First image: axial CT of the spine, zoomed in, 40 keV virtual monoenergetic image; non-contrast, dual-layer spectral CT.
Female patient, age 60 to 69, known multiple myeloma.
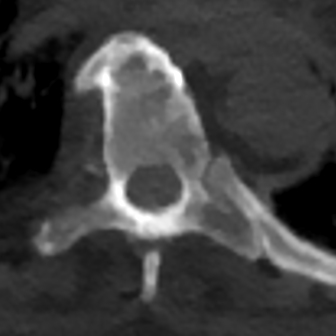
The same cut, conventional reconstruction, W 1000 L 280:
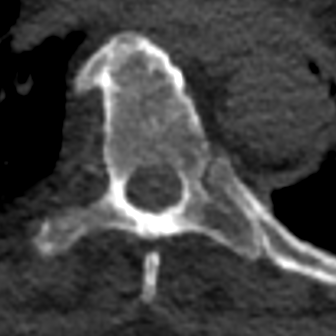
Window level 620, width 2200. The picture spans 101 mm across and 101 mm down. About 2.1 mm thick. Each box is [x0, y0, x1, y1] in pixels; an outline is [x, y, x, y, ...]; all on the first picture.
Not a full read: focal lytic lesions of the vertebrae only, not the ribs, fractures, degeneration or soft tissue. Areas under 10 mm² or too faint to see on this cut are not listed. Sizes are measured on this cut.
The slice lies in the thoracic spine.
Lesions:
Focal osteolytic lesion, 7 x 4 mm, at [123, 57, 145, 71]. 10 x 7 mm focal osteolytic lesion, at [172, 135, 197, 163].
Total: two focal osteolytic lesions. The largest measures 10 x 7 mm.